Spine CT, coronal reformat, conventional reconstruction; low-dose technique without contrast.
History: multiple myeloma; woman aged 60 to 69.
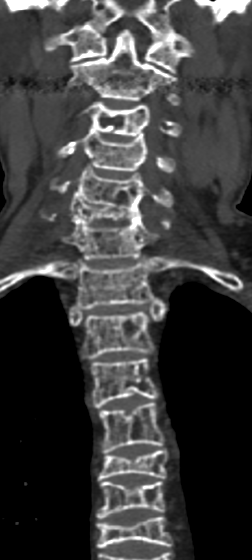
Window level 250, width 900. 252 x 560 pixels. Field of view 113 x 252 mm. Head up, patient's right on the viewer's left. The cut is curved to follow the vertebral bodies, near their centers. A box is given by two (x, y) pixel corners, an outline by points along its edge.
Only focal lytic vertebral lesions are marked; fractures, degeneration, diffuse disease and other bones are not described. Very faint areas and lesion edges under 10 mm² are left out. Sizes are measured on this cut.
Vertebrae in view: C1 to T8.
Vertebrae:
C1: (45, 23)-(190, 72)
C2: (66, 30)-(178, 104)
C3: (87, 102)-(181, 135)
C4: (58, 129)-(175, 172)
C5: (51, 166)-(169, 207)
C6: (47, 193)-(172, 223)
C7: (65, 220)-(168, 259)
T1: (78, 262)-(152, 308)
T2: (82, 312)-(153, 358)
T3: (91, 359)-(157, 407)
T4: (100, 403)-(164, 451)
T5: (100, 449)-(168, 478)
T6: (98, 482)-(164, 516)
T7: (98, 518)-(171, 547)
T8: (98, 553)-(170, 559)
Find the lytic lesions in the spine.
[{"label": "lytic lesion", "size": "0.9 x 0.7 cm", "location": "seen as 2 separate areas, of which the first was measured, (108, 74)-(127, 88) and (115, 54)-(130, 68)"},
{"label": "lytic lesion", "size": "1.1 x 0.5 cm", "location": "(100, 116)-(123, 127)"},
{"label": "lytic lesion", "size": "0.7 x 0.6 cm", "location": "(113, 191)-(127, 204)"},
{"label": "lytic lesion", "size": "0.9 x 0.6 cm", "location": "(99, 241)-(118, 253)"},
{"label": "lytic lesion", "size": "0.7 x 0.3 cm", "location": "(87, 337)-(94, 352)"},
{"label": "lytic lesion", "size": "0.7 x 0.6 cm", "location": "(124, 321)-(138, 335)"},
{"label": "lytic lesion", "size": "1.2 x 1.0 cm", "location": "seen as 2 separate areas, of which the first was measured, (126, 366)-(149, 389) and (100, 380)-(112, 389)"},
{"label": "lytic lesion", "size": "1.5 x 0.8 cm", "location": "seen as 2 separate areas, of which the first was measured, outline (143, 409) (149, 410) (148, 420) (150, 424) (146, 421) (142, 421) (140, 423) (142, 426) (140, 434) (142, 437) (133, 438) (131, 433) (134, 418) (137, 417) (142, 420) and (108, 416)-(114, 427)"},
{"label": "lytic lesion", "size": "0.8 x 0.3 cm", "location": "(153, 456)-(163, 472)"},
{"label": "lytic lesion", "size": "0.8 x 0.6 cm", "location": "seen as 2 separate areas, of which the first was measured, (111, 490)-(124, 508) and (145, 490)-(155, 500)"},
{"label": "lytic lesion", "size": "0.5 x 0.3 cm", "location": "(108, 530)-(118, 538)"}]